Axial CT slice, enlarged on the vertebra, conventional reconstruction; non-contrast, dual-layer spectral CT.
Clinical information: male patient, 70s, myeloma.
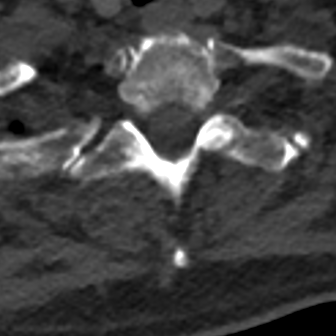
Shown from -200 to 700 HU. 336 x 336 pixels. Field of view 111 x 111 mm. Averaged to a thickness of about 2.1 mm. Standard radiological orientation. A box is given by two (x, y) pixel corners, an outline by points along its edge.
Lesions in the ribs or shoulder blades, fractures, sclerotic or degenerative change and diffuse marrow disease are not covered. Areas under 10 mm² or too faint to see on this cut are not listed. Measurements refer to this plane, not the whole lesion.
The slice lies in the thoracic spine.
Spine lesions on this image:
No lytic lesion was outlined on this cut.